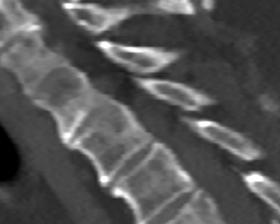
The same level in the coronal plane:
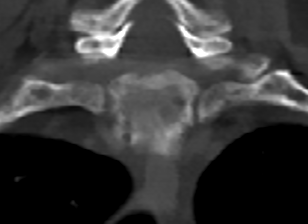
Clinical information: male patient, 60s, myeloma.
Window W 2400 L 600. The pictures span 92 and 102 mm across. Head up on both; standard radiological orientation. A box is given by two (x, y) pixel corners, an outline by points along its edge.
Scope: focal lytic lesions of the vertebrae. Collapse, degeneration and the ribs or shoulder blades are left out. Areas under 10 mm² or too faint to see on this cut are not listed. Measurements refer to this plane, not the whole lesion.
Spine CT, one level in sagittal and coronal reformats, monoenergetic 40 keV image; unenhanced low-dose dual-energy scan.
Region: cervical and thoracic spine.
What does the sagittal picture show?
| Label | Size on this cut | Position |
|---|---|---|
| focal osteolytic lesion | 0.6 x 0.4 cm | (101, 153)-(117, 164) |
| focal osteolytic lesion | 0.4 x 0.3 cm | (151, 160)-(162, 170) |
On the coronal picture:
| Finding | Size | Location |
|---|---|---|
| focal osteolytic lesion | 1.0 x 0.7 cm | outline (173, 97) (179, 97) (183, 101) (181, 105) (172, 106) (177, 114) (176, 121) (164, 119) (158, 115) (159, 109) (172, 105) |